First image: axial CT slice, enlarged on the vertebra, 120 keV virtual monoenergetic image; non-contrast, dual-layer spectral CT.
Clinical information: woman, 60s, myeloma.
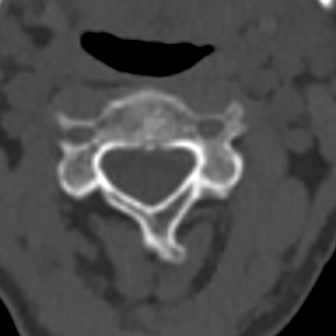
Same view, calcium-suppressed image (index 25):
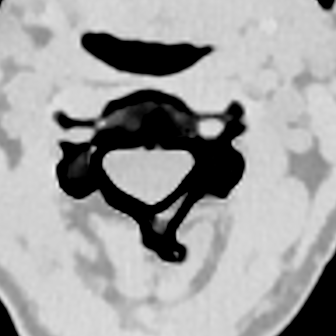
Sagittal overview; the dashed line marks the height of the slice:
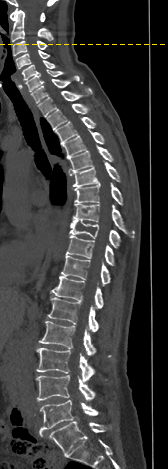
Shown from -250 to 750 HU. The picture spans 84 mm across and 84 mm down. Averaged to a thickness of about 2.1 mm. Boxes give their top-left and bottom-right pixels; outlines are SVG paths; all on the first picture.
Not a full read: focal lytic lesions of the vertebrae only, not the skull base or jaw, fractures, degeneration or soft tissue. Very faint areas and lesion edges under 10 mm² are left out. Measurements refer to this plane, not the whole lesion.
The slice passes through C3.
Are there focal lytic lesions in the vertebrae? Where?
No lytic lesion was outlined on this cut.